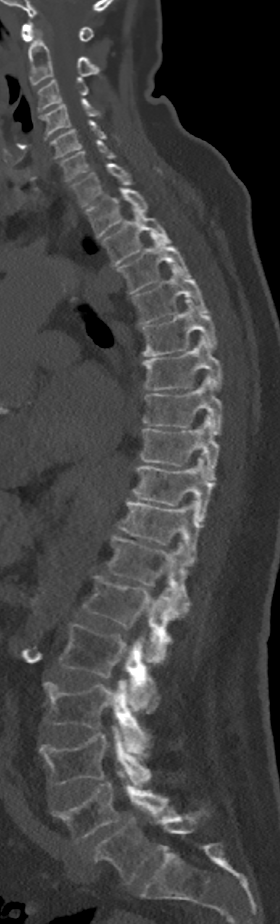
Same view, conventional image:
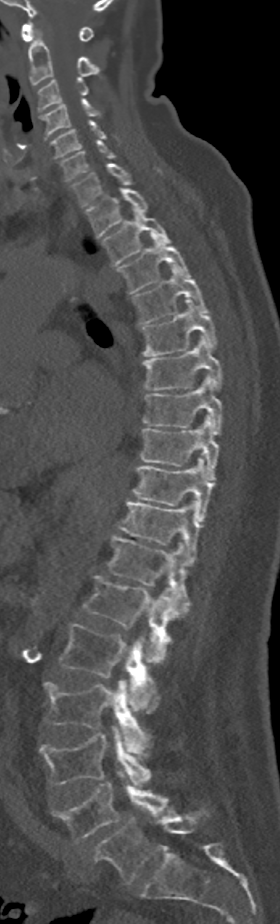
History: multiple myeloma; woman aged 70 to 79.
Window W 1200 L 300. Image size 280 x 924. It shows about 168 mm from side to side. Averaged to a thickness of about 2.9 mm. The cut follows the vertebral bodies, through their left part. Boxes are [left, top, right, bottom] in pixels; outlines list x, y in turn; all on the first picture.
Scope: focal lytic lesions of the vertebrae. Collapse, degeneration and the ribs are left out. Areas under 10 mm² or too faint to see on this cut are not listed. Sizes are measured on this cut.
First image: sagittal CT reformat of the spine, virtual monoenergetic reconstruction at 80 keV; low-dose, no contrast.
The image shows C1 to L5.
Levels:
C1: [22, 23, 93, 41]; C2: [28, 39, 100, 85]; C3: [38, 77, 88, 111]; C4: [41, 99, 98, 139]; C5: [51, 121, 105, 158]; C6: [60, 141, 114, 181]; C7: [71, 163, 130, 207]; T1: [86, 188, 147, 237]; T2: [102, 208, 169, 265]; T3: [117, 234, 189, 292]; T4: [131, 267, 207, 323]; T5: [141, 299, 216, 357]; T6: [143, 340, 221, 390]; T7: [143, 377, 221, 430]; T8: [141, 415, 217, 478]; T9: [133, 458, 213, 519]; T10: [119, 502, 200, 563]; T11: [108, 537, 188, 613]; T12: [83, 576, 179, 662]; L1: [59, 624, 158, 712]; L2: [44, 679, 150, 755]; L3: [40, 727, 150, 786]; L4: [51, 783, 167, 841]; L5: [96, 811, 208, 884]
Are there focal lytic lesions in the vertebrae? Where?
10 mm focal lytic lesion, at [34, 52, 46, 66]. 4 mm focal lytic lesion, at [70, 161, 76, 167]. Focal lytic lesion, 9 mm, at [110, 245, 119, 256]. 6 mm focal lytic lesion, at [145, 303, 153, 309]. Focal lytic lesion, 8 mm, at [150, 558, 158, 569]. 14 mm focal lytic lesion, at [66, 750, 84, 770]. Focal lytic lesion, 12 mm, seen as 2 separate areas, of which the first was measured, [75, 809, 93, 825] and [91, 802, 96, 810].
In all, seven focal lytic lesions on this image. The largest measures 14 mm.